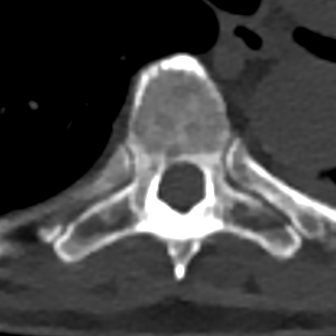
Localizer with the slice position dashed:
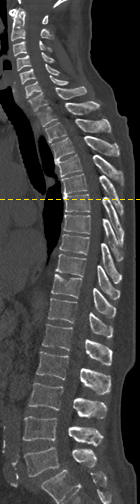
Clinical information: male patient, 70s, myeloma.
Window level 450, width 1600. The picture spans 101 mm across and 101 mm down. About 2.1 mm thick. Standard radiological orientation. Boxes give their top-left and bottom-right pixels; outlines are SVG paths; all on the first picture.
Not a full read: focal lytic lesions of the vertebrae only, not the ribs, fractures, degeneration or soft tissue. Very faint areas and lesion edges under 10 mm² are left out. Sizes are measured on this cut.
First image: axial CT slice, enlarged on the vertebra, monoenergetic 40 keV image; unenhanced low-dose dual-energy scan.
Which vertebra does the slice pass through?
Levels in the slice: T5 and T6.
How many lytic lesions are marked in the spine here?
No lytic lesion is recorded on this cut.